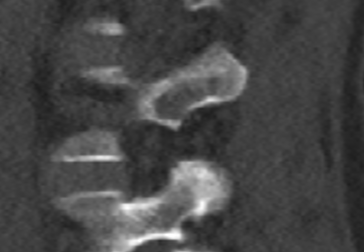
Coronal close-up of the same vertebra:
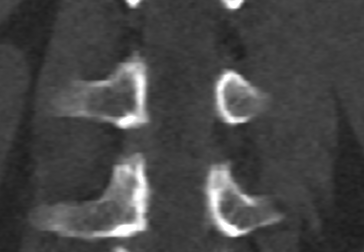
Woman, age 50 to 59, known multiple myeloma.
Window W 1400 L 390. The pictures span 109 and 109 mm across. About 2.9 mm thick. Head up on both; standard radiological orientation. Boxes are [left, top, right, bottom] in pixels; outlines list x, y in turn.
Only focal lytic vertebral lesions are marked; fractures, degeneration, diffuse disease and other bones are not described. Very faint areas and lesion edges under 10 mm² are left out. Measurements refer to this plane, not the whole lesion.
Sagittal and coronal CT close-ups of one vertebra, standard (polyenergetic) image; low-dose technique without contrast.
Region: lumbar spine.
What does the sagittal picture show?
Osteolytic lesion, 13 mm, at [158, 89, 196, 114].
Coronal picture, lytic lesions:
Osteolytic lesion, 9 mm, at [103, 91, 132, 113].
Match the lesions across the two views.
The lesion at [158, 89, 196, 114] (sagittal) is the one at [103, 91, 132, 113] (coronal): 12 mm front to back, 9 mm side to side, 8 mm tall.